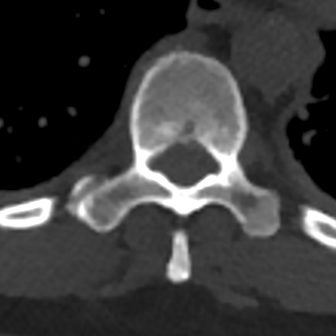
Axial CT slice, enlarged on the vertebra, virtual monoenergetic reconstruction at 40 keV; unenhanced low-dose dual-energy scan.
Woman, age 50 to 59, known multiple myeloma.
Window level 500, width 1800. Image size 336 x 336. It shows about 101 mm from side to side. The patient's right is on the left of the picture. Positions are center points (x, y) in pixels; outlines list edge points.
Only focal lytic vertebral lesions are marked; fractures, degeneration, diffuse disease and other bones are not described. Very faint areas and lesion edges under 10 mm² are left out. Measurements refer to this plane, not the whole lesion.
Thoracic spine.
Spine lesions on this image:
No lytic lesion is recorded on this cut.